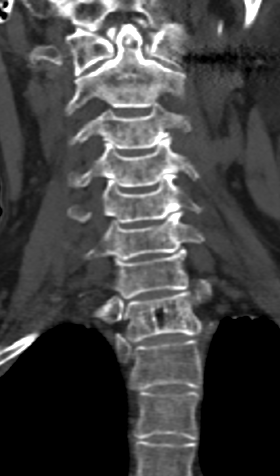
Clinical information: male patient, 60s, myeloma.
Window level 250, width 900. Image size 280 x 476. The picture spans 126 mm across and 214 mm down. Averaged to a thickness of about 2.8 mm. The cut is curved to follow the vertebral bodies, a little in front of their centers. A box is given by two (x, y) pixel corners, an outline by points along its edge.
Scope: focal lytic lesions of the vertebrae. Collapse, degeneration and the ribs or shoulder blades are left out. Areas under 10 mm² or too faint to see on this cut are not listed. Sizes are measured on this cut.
Coronal CT reformat of the spine, conventional reconstruction; low-dose technique without contrast.
The image shows C1 to T4.
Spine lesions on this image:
0.5 x 0.4 cm focal osteolytic lesion, at (109, 75)-(118, 84). Focal osteolytic lesion, 0.4 x 0.3 cm, at (155, 156)-(164, 162). 0.7 x 0.2 cm focal osteolytic lesion, at (139, 244)-(153, 248). 0.8 x 0.4 cm focal osteolytic lesion, at (155, 308)-(164, 326). Partly shown focal osteolytic lesion, at (179, 464)-(185, 475).
Total: five focal osteolytic lesions.